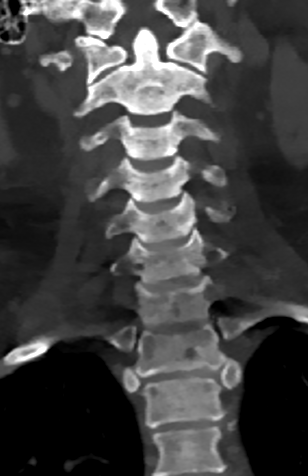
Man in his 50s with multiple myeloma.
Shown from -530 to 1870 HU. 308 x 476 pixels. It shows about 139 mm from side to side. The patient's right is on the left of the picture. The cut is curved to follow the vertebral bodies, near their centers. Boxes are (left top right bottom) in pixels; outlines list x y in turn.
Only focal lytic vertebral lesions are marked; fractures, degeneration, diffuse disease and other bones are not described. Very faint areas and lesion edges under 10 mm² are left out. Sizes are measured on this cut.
Coronal CT reformat of the spine, 40 keV virtual monoenergetic image; low-dose, no contrast.
Vertebrae in view: C1 to T3.
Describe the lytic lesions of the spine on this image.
| Label | Size on this cut | Position |
|---|---|---|
| focal osteolytic lesion | 11 mm | (143 336 154 359) |
| focal osteolytic lesion | 5 mm | (185 348 196 358) |